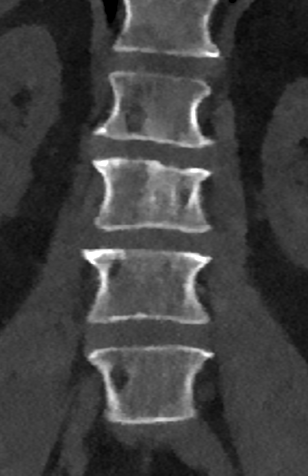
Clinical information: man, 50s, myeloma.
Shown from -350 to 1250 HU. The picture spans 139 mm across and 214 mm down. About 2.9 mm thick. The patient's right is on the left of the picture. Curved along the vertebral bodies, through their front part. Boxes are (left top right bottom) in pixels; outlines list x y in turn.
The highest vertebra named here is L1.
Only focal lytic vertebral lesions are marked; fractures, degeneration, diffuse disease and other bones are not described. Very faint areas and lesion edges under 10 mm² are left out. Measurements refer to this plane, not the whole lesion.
Spine CT, coronal reformat, virtual monoenergetic reconstruction at 40 keV; unenhanced low-dose dual-energy scan.
Vertebrae in view: L1 to L5.
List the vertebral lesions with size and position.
[{"label": "focal osteolytic lesion", "size": "2.0 x 1.1 cm", "location": "(121 88 146 132)"},
{"label": "focal osteolytic lesion", "size": "0.5 x 0.3 cm", "location": "(182 191 188 201)"},
{"label": "focal osteolytic lesion", "size": "1.7 x 0.9 cm", "location": "(111 356 133 391)"}]